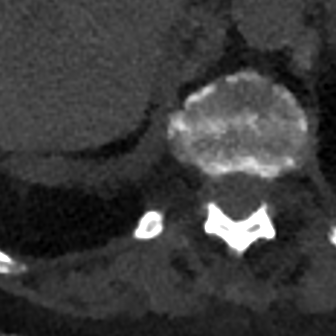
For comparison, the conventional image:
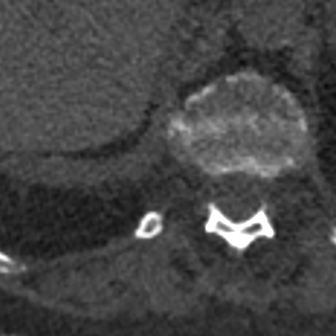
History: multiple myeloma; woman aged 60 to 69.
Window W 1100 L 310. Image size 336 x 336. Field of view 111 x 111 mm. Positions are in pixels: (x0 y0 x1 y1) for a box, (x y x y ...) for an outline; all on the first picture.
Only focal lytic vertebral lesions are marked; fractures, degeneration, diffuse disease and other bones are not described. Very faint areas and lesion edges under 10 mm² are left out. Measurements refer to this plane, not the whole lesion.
Top picture: spine CT, axial close-up, virtual monoenergetic reconstruction at 40 keV; low-dose technique without contrast.
Thoracic and lumbar spine.
Levels in the slice: T12 and L1.
Findings:
No lytic lesion is recorded on this cut.